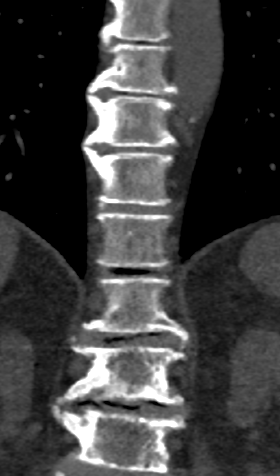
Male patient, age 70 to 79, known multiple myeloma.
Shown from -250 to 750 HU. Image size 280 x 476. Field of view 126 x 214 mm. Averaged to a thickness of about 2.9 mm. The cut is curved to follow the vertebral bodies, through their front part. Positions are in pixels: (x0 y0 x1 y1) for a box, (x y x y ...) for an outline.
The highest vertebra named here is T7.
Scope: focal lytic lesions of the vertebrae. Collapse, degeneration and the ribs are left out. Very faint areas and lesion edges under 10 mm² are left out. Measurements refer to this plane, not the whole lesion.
Spine CT, coronal reformat, standard (polyenergetic) image; non-contrast, dual-layer spectral CT.
Vertebrae in view: T7 to L2.
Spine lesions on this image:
10 x 3 mm focal lytic lesion, at (119 426 139 436).
In all, one focal lytic lesion on this image.